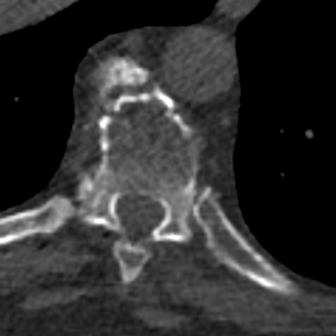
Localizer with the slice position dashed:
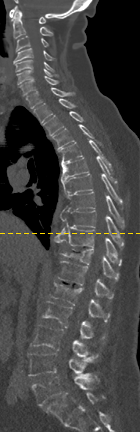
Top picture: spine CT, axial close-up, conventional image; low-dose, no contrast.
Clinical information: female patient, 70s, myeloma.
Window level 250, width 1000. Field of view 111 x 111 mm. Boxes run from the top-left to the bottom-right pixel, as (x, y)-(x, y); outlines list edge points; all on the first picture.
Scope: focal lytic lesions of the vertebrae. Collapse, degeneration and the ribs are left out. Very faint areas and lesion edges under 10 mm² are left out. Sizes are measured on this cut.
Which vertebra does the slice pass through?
Levels in the slice: T9 and T10.
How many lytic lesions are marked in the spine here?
One focal lytic lesion.
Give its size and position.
- Focal lytic lesion, 21 x 11 mm, outline (133, 102) (151, 105) (154, 109) (158, 106) (167, 120) (167, 125) (170, 128) (179, 129) (178, 137) (173, 140) (169, 149) (162, 147) (165, 140) (163, 130) (159, 131) (158, 138) (154, 142) (149, 141) (150, 129) (146, 126) (141, 111) (133, 117) (121, 115) (124, 107).